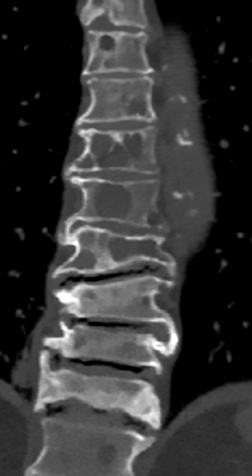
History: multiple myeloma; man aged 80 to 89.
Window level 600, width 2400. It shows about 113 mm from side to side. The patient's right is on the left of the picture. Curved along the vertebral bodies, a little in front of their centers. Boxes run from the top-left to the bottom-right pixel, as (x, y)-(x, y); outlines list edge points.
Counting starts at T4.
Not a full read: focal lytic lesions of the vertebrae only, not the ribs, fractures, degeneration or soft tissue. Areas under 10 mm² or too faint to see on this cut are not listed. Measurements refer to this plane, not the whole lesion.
Coronal reconstruction of a spine CT, 40 keV virtual monoenergetic image; non-contrast, dual-layer spectral CT.
The image shows T4 to L1.
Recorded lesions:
Lytic lesion, 7 by 6 mm, at (100, 35)-(114, 49). 10 by 8 mm lytic lesion, at (126, 95)-(146, 114). Lytic lesion, 31 by 16 mm, outline (136, 133) (142, 142) (139, 158) (132, 159) (122, 166) (100, 166) (96, 162) (89, 167) (79, 166) (88, 156) (95, 162) (97, 157) (91, 148) (91, 142) (95, 135) (109, 136) (112, 140) (109, 148) (111, 151) (116, 143) (122, 144) (127, 135) (131, 136). 18 by 15 mm lytic lesion, outline (101, 184) (120, 185) (129, 192) (131, 207) (124, 217) (100, 216) (97, 214) (94, 204) (95, 199) (93, 197). 6 by 5 mm lytic lesion, at (147, 212)-(157, 224). 11 by 8 mm lytic lesion, outline (82, 251) (88, 251) (94, 257) (94, 264) (91, 267) (78, 268) (72, 265) (73, 261). 28 by 11 mm lytic lesion, outline (118, 237) (128, 241) (152, 240) (155, 242) (155, 249) (157, 252) (164, 255) (166, 259) (162, 260) (156, 256) (135, 253) (130, 254) (121, 260) (116, 260) (108, 248) (108, 241). Lytic lesion, 6 by 4 mm, at (74, 338)-(86, 348). 10 by 7 mm lytic lesion, at (100, 445)-(114, 464).
In all, nine lytic lesions on this image. The largest measures 31 by 16 mm.